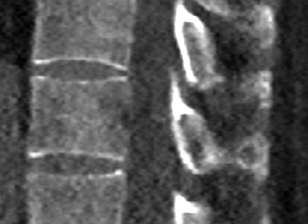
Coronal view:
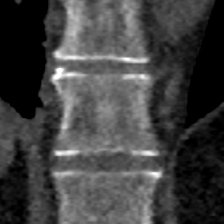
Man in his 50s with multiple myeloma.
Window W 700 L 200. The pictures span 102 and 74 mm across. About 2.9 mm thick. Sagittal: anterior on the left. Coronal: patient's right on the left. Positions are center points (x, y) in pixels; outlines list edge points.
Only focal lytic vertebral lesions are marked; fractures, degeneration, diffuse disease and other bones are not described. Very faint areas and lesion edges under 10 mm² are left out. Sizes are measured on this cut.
Spine CT, one level in sagittal and coronal reformats, conventional image; unenhanced low-dose dual-energy scan.
The pictures show the thoracic spine.
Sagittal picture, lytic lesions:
[{"label": "lytic lesion", "size": "0.8 x 0.7 cm", "location": "outline (49, 16) (62, 18) (60, 24) (62, 36) (49, 37) (44, 31) (45, 28) (41, 24)"},
{"label": "lytic lesion", "size": "1.2 x 1.0 cm", "location": "outline (47, 98) (60, 98) (62, 101) (63, 111) (60, 117) (67, 121) (62, 129) (43, 130) (39, 127) (41, 124) (36, 117) (36, 110) (42, 109) (45, 112) (50, 110)"}]
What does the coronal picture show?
[{"label": "lytic lesion", "size": "partly shown", "location": "center (92, 5)"},
{"label": "lytic lesion", "size": "1.4 x 0.9 cm", "location": "in 2 parts (size of the first), outline (83, 94) (91, 97) (96, 107) (96, 115) (93, 119) (96, 127) (94, 133) (86, 130) (70, 130) (70, 118) (74, 114) (73, 107) (82, 103) and outline (114, 96) (124, 96) (130, 102) (131, 112) (126, 116) (126, 125) (123, 127) (116, 126) (115, 113) (120, 109) (120, 104)"}]